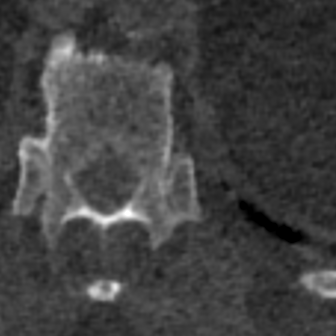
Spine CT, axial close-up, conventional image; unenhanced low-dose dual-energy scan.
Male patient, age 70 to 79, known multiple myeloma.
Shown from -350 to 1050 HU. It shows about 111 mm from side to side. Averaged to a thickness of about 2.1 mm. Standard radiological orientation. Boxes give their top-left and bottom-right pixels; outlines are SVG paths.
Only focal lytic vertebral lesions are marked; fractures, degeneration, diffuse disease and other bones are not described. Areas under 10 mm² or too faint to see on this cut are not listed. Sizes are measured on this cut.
Region: thoracic spine.
The slice cuts parts of T11 and T12.
The vertebra's cross-section is at x1=40 y1=34 x2=178 y2=246.
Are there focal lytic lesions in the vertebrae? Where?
[{"label": "osteolytic lesion", "size": "19 by 11 mm", "location": "outline M130 88L138 93L136 98L128 100V117L122 122L121 128L111 125H94L91 122L88 109L92 110L94 117L102 114H120L122 112L117 106V98L128 100L127 91Z", "density": "about 20 HU inside"}]